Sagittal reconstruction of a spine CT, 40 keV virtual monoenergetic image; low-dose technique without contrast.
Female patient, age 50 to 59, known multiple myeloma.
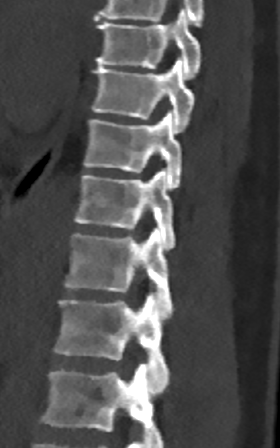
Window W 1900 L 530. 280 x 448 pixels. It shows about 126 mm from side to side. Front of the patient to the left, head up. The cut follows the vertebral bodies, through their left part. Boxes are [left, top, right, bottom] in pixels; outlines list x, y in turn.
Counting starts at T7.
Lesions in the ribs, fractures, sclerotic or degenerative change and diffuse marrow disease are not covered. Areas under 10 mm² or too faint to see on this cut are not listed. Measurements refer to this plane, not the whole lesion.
Vertebrae in view: T7 to L3.
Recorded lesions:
| Finding | Size | Location |
|---|---|---|
| focal lytic lesion | 5 by 4 mm | [75, 406, 84, 415] |
| focal lytic lesion | 8 by 6 mm | [88, 388, 104, 401] |